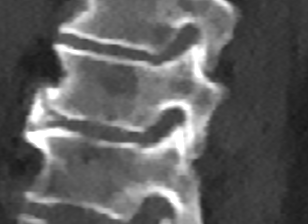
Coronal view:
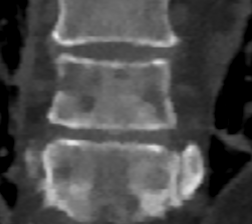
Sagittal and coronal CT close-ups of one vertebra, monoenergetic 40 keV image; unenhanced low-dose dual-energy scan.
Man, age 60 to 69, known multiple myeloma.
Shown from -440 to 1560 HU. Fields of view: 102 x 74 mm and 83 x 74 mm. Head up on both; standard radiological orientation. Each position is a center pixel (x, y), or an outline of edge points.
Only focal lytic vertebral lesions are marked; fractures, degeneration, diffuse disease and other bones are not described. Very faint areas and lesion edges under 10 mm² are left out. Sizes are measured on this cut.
The pictures show the thoracic spine.
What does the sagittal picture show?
7 x 6 mm lytic lesion, at center (161, 34).
20 x 11 mm lytic lesion, at center (109, 78).
6 x 4 mm lytic lesion, at center (51, 184).
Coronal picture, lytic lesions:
- 18 x 12 mm lytic lesion, outline (67, 62) (83, 66) (78, 76) (73, 79) (75, 82) (84, 84) (93, 78) (98, 79) (91, 94) (95, 100) (92, 108) (87, 112) (81, 111) (78, 105) (82, 97) (80, 94) (68, 94) (56, 89) (58, 80) (64, 76) (63, 64).
- 4 x 3 mm lytic lesion, at center (121, 74).
- 12 x 6 mm lytic lesion, outline (151, 86) (154, 86) (161, 94) (164, 120) (157, 116) (155, 107) (143, 98).
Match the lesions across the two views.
Sagittal center (109, 78) matches coronal center (77, 87); AP 18 mm, transverse 14 mm, craniocaudal 17 mm.